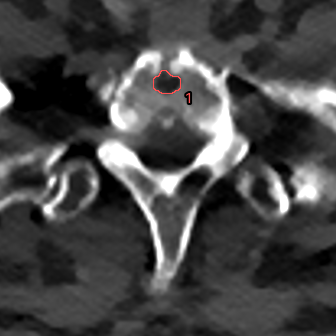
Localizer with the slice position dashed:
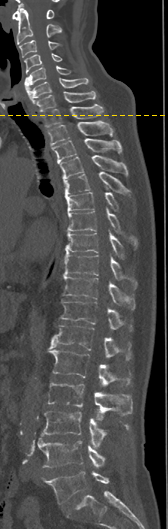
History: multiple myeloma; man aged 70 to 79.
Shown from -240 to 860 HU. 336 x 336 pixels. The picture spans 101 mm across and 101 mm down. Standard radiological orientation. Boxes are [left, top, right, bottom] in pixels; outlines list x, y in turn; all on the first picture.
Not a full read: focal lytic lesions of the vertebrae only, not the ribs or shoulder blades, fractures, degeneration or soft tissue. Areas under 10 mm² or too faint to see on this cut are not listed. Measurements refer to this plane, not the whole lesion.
Top picture: spine CT, axial close-up, virtual monoenergetic reconstruction at 40 keV; low-dose, no contrast.
Levels in the slice: T1 and T2.
Vertebra: [99, 51, 247, 284].
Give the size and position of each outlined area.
1. 8 x 6 mm lytic lesion, at [154, 71, 179, 92].